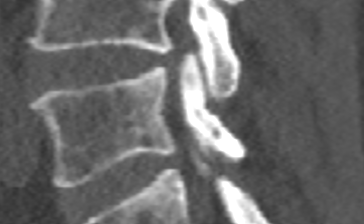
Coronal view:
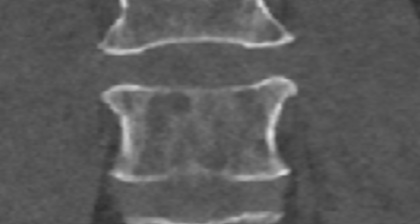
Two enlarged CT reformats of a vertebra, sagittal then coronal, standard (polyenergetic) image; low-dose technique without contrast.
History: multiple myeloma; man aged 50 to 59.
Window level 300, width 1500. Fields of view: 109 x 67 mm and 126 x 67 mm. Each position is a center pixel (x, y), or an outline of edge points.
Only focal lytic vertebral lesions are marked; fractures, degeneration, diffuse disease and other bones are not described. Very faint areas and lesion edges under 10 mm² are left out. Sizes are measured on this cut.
Lumbar spine.
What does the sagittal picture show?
[{"label": "osteolytic lesion", "size": "partly visible", "location": "center (95, 17)"},
{"label": "osteolytic lesion", "size": "27 x 17 mm", "location": "outline (94, 91) (102, 91) (109, 96) (110, 123) (115, 126) (108, 141) (113, 145) (113, 152) (109, 156) (102, 155) (77, 176) (75, 165) (64, 158) (85, 157) (87, 150) (83, 146) (71, 146) (60, 131) (56, 105) (80, 101)"}]
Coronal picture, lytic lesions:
[{"label": "osteolytic lesion", "size": "partly visible", "location": "center (183, 14)"},
{"label": "osteolytic lesion", "size": "5 x 4 mm", "location": "center (272, 32)"},
{"label": "osteolytic lesion", "size": "28 x 12 mm", "location": "seen as 2 separate areas, of which the first was measured, outline (172, 91) (180, 91) (188, 98) (188, 111) (171, 115) (166, 123) (169, 133) (160, 143) (163, 165) (154, 167) (147, 174) (137, 174) (136, 168) (145, 145) (145, 113) (148, 101) (156, 95) (165, 95) and center (127, 100)"},
{"label": "osteolytic lesion", "size": "21 x 14 mm", "location": "seen as 2 separate areas, of which the first was measured, outline (217, 123) (231, 139) (238, 139) (244, 135) (262, 140) (268, 154) (260, 156) (253, 143) (243, 148) (240, 155) (242, 161) (238, 168) (230, 164) (219, 170) (206, 168) (198, 158) (200, 150) (214, 144) and center (250, 108)"}]